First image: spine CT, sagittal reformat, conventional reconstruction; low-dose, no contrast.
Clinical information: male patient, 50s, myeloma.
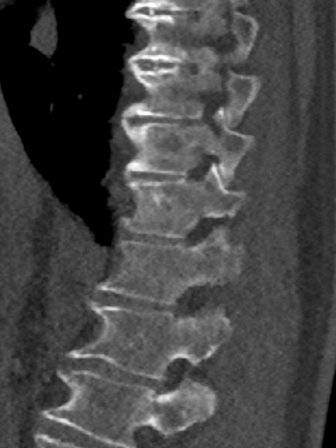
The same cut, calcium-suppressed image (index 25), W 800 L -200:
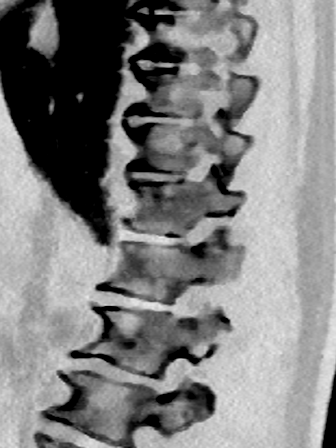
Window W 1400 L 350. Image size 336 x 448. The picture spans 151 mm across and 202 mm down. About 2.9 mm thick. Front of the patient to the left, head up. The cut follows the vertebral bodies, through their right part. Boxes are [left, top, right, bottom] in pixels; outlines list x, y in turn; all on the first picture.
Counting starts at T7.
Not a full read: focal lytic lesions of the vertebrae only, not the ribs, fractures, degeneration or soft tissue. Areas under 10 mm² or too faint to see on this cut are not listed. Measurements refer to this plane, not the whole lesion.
Vertebrae in view: T7 to L3.
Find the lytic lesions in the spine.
No focal lytic lesion is marked on this image.